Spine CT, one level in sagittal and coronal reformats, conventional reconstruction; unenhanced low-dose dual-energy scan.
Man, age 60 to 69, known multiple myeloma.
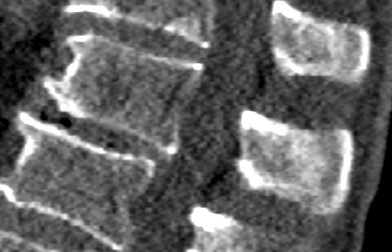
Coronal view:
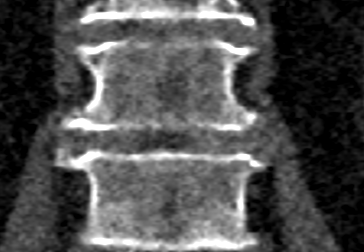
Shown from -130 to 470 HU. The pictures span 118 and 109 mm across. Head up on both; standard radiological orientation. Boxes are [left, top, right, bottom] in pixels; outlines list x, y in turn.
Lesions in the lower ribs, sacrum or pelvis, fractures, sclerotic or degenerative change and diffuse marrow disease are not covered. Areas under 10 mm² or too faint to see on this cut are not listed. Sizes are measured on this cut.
Thoracic and lumbar spine.
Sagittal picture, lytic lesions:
- Partly shown focal osteolytic lesion, at [116, 0, 144, 11].
- 13 x 10 mm focal osteolytic lesion, at [97, 70, 131, 110].
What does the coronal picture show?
- 13 x 10 mm focal osteolytic lesion, at [156, 70, 188, 109].
- 14 x 12 mm focal osteolytic lesion, outline [217, 166, 238, 167, 228, 179, 235, 207, 226, 207, 219, 199, 220, 192, 202, 189, 203, 183, 197, 180, 212, 178, 211, 172].
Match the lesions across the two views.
The lesion at [97, 70, 131, 110] (sagittal) is the one at [156, 70, 188, 109] (coronal): 10 mm front to back, 10 mm side to side, 12 mm tall.